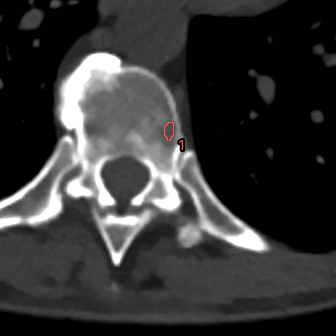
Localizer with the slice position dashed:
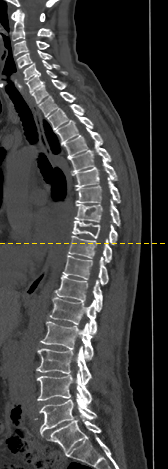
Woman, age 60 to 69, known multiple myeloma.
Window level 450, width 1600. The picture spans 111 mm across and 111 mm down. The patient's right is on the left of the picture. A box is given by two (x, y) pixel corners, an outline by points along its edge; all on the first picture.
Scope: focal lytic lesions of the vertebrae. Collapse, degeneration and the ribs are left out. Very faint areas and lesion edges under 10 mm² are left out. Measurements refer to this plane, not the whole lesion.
Top picture: transverse CT image centered on the spine, virtual monoenergetic reconstruction at 40 keV; non-contrast, dual-layer spectral CT.
The slice cuts parts of T9 and T10.
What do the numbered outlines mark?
1. Focal osteolytic lesion, 6 mm, at (165, 123)-(172, 139).